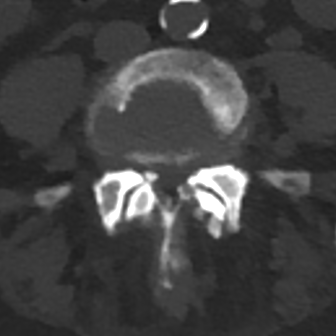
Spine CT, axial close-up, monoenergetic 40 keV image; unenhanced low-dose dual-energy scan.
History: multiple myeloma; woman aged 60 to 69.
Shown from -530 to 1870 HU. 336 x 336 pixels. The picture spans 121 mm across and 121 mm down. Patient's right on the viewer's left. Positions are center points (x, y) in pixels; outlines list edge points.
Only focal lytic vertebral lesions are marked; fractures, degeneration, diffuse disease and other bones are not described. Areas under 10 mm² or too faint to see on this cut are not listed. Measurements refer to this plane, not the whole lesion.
Region: lumbar spine.
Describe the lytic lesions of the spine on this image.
No lytic lesion is recorded on this cut.